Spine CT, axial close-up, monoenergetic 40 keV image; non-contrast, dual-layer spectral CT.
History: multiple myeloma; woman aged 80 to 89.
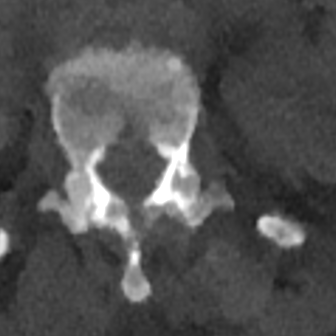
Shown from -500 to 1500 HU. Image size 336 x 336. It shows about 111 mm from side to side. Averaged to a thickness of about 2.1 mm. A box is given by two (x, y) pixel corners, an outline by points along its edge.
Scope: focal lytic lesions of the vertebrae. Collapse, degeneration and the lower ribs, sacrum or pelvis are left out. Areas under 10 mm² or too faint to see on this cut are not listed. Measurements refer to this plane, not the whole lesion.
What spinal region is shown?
The slice lies in the thoracic and lumbar spine.
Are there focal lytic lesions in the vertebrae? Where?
No lytic lesion was outlined on this cut.